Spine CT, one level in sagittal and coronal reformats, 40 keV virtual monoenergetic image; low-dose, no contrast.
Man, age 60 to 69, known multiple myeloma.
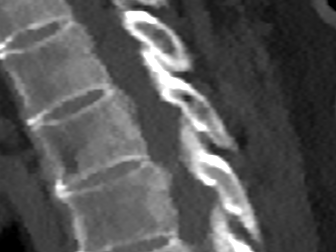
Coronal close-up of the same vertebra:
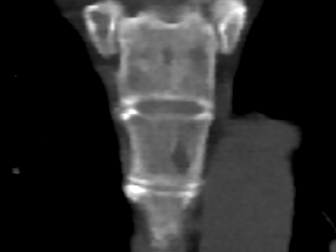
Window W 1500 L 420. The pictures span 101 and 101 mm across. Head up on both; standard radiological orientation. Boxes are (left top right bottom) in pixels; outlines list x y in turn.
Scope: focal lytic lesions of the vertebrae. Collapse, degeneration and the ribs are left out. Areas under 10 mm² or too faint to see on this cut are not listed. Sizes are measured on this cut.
The pictures show the thoracic spine.
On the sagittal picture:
1.3 x 0.6 cm osteolytic lesion, outline (54 137 73 142 76 148 76 172 66 170 62 153 50 145 50 139).
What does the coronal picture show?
Osteolytic lesion, 1.0 x 0.6 cm, at (171 142 189 173).
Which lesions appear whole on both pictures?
Sagittal (50 137 77 172) matches coronal (171 142 189 173); AP 8 mm, transverse 6 mm, craniocaudal 11 mm.